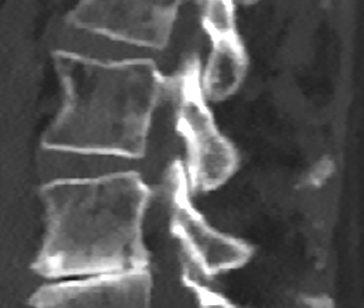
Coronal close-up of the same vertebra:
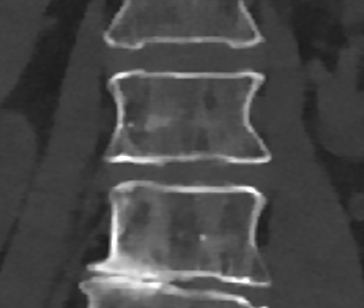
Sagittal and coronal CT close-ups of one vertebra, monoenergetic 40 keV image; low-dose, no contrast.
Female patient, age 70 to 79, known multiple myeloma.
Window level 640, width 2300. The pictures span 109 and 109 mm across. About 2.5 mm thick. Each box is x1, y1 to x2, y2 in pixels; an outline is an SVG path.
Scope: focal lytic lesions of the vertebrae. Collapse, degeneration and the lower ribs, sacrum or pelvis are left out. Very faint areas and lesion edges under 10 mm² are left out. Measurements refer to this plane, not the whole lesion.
Lumbar spine.
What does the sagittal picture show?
[{"label": "focal osteolytic lesion", "size": "12 by 7 mm", "location": "x1=71 y1=63 x2=94 y2=101"},
{"label": "focal osteolytic lesion", "size": "17 by 9 mm", "location": "outline M135 86L144 88L147 101L142 103L127 92L122 108L125 114L119 118L122 132L115 135L112 132V124L117 121L115 97L120 91L127 92Z"},
{"label": "focal osteolytic lesion", "size": "8 by 6 mm", "location": "x1=110 y1=195 x2=130 y2=219"}]
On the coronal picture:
[{"label": "focal osteolytic lesion", "size": "partly visible", "location": "x1=216 y1=0 x2=237 y2=19"},
{"label": "focal osteolytic lesion", "size": "9 by 6 mm", "location": "seen as 2 separate areas, of which the first was measured, x1=125 y1=99 x2=144 y2=125 and x1=128 y1=131 x2=149 y2=143"},
{"label": "focal osteolytic lesion", "size": "7 by 4 mm", "location": "x1=195 y1=129 x2=209 y2=150"},
{"label": "focal osteolytic lesion", "size": "6 by 4 mm", "location": "x1=202 y1=91 x2=215 y2=109"},
{"label": "focal osteolytic lesion", "size": "6 by 3 mm", "location": "x1=245 y1=145 x2=262 y2=156"},
{"label": "focal osteolytic lesion", "size": "8 by 5 mm", "location": "x1=131 y1=203 x2=149 y2=227"},
{"label": "focal osteolytic lesion", "size": "20 by 10 mm", "location": "x1=167 y1=195 x2=201 y2=258"}]
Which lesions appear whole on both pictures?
Sagittal x1=110 y1=195 x2=130 y2=219 matches coronal x1=131 y1=203 x2=149 y2=227; AP 6 mm, transverse 6 mm, craniocaudal 7 mm.